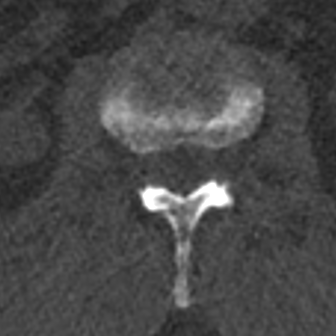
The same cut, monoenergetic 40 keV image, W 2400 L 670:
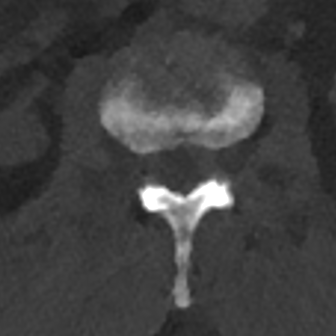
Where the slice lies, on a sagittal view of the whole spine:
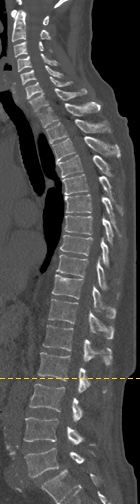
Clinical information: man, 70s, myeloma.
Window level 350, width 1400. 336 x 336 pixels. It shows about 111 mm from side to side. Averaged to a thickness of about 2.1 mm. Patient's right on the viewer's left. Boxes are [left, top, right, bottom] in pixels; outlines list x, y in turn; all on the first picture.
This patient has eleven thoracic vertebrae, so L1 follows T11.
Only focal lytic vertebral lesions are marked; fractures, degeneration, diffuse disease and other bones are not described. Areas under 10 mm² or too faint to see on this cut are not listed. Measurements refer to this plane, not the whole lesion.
Top picture: axial CT of the spine, zoomed in, conventional image; low-dose, no contrast.
This is L2.
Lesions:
No lytic lesion is recorded on this cut.